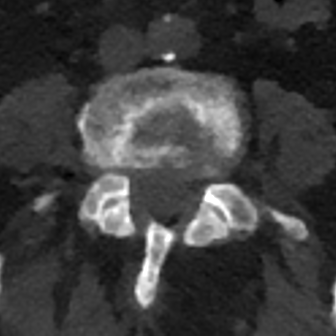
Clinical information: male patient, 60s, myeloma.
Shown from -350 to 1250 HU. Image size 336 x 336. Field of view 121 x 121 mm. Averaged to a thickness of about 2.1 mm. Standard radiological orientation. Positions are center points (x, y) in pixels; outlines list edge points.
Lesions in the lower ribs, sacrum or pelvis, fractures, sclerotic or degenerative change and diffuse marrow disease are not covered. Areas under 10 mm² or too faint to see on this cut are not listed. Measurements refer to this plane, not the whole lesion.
Spine CT, axial close-up, monoenergetic 40 keV image; unenhanced low-dose dual-energy scan.
Lumbar spine.
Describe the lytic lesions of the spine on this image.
No lytic lesion is recorded on this cut.